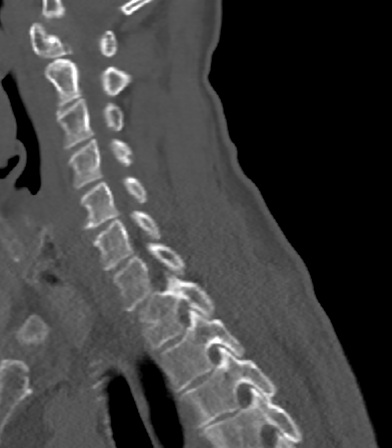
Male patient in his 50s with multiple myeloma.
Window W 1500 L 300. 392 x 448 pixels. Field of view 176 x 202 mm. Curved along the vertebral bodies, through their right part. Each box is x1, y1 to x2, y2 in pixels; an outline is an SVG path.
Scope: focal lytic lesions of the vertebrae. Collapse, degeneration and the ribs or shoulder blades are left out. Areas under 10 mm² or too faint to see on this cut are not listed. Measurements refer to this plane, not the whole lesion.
Sagittal reconstruction of a spine CT, conventional image; unenhanced low-dose dual-energy scan.
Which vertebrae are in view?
The image shows C1 to T4.
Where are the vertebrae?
C1: x1=29 y1=23 x2=117 y2=57; C2: x1=45 y1=58 x2=129 y2=105; C3: x1=57 y1=98 x2=123 y2=148; C4: x1=69 y1=140 x2=129 y2=187; C5: x1=81 y1=177 x2=146 y2=228; C6: x1=93 y1=211 x2=159 y2=270; C7: x1=114 y1=243 x2=184 y2=310; T1: x1=138 y1=276 x2=214 y2=347; T2: x1=160 y1=311 x2=244 y2=389; T3: x1=181 y1=348 x2=275 y2=425; T4: x1=201 y1=389 x2=301 y2=447
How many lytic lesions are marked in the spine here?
One osteolytic lesion.
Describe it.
- 7 x 5 mm osteolytic lesion, at x1=64 y1=114 x2=74 y2=128.